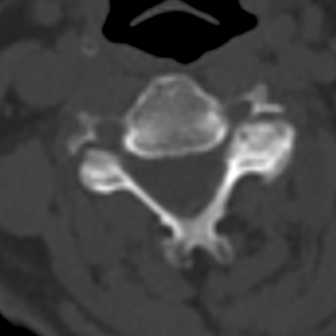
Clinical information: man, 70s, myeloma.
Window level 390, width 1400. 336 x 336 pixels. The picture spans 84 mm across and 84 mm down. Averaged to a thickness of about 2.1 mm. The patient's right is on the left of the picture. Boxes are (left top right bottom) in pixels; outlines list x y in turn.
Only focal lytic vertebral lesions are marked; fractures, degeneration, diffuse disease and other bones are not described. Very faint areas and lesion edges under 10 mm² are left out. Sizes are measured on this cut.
Axial CT slice, enlarged on the vertebra, virtual monoenergetic reconstruction at 80 keV; unenhanced low-dose dual-energy scan.
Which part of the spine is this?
Cervical spine.
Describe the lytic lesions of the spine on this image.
No focal lytic lesion is marked on this image.